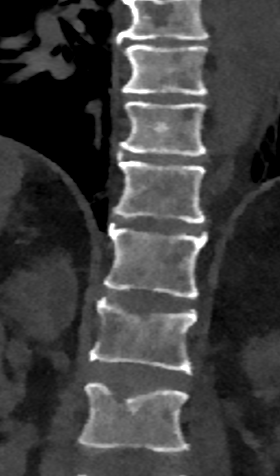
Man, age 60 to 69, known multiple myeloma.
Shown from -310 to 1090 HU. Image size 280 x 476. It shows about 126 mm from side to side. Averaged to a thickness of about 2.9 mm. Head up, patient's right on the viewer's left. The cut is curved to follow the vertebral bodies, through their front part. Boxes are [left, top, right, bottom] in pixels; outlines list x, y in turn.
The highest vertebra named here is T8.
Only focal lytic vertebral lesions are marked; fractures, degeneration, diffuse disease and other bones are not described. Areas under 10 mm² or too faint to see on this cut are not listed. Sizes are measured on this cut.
Coronal reconstruction of a spine CT, virtual monoenergetic reconstruction at 40 keV; unenhanced low-dose dual-energy scan.
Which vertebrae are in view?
Vertebrae in view: T8 to L2.
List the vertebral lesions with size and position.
Lytic lesion, partly visible, at [138, 0, 172, 27].
Lytic lesion, 6 by 4 mm, at [170, 52, 181, 61].
Lytic lesion, 12 by 9 mm, at [176, 66, 196, 89].
Lytic lesion, 7 by 5 mm, at [176, 131, 189, 143].
Lytic lesion, 7 by 5 mm, at [182, 109, 194, 120].
Lytic lesion, 7 by 3 mm, at [171, 254, 184, 261].
Lytic lesion, 13 by 7 mm, at [100, 327, 120, 349].